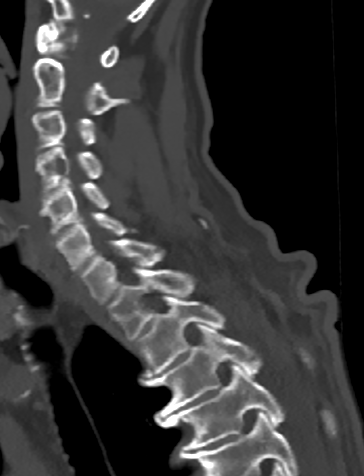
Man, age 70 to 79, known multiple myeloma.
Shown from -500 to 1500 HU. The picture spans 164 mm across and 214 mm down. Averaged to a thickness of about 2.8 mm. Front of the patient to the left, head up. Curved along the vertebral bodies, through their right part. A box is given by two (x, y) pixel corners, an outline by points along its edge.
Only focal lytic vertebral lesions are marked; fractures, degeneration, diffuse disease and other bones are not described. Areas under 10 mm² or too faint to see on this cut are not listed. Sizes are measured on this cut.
Sagittal CT reformat of the spine, monoenergetic 40 keV image; low-dose, no contrast.
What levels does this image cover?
Levels shown: C1 to T5.
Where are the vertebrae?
C1: (37, 23)-(118, 67)
C2: (33, 58)-(127, 114)
C3: (33, 110)-(95, 146)
C4: (37, 149)-(101, 187)
C5: (41, 182)-(107, 233)
C6: (56, 214)-(124, 269)
C7: (81, 239)-(162, 302)
T1: (108, 270)-(193, 339)
T2: (138, 298)-(224, 376)
T3: (150, 329)-(311, 421)
T4: (160, 367)-(334, 449)
T5: (184, 413)-(297, 475)
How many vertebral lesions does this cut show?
Two lytic lesions.
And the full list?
5 x 2 mm lytic lesion, at (41, 74)-(49, 84).
9 x 7 mm lytic lesion, at (46, 159)-(65, 174).